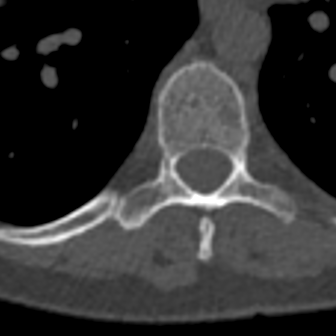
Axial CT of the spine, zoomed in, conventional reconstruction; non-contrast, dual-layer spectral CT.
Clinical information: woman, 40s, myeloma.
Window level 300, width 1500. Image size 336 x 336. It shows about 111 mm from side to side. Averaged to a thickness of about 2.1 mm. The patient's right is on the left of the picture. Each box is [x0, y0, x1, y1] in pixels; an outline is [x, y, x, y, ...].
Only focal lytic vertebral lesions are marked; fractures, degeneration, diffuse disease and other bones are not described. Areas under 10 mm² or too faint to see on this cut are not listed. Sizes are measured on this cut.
Thoracic spine.
Levels in the slice: T8 and T9.
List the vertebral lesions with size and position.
[{"label": "focal osteolytic lesion", "size": "9 x 6 mm", "location": "[218, 105, 237, 128]"}]